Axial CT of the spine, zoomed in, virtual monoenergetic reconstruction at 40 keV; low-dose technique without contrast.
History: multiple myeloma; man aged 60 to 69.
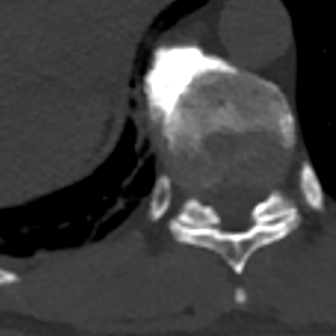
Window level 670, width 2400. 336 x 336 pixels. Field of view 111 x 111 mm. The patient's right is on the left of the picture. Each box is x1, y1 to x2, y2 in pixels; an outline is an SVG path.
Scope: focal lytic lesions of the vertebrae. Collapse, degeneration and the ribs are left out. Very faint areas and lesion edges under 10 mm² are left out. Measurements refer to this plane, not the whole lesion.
The slice lies in the thoracic spine.
Levels in the slice: T10 and T11.
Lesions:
No lytic lesion is recorded on this cut.